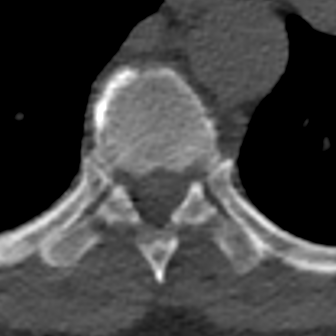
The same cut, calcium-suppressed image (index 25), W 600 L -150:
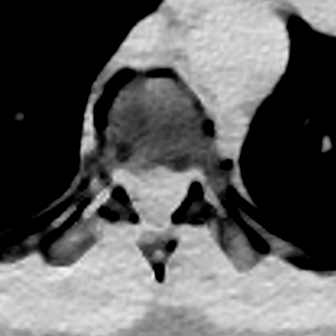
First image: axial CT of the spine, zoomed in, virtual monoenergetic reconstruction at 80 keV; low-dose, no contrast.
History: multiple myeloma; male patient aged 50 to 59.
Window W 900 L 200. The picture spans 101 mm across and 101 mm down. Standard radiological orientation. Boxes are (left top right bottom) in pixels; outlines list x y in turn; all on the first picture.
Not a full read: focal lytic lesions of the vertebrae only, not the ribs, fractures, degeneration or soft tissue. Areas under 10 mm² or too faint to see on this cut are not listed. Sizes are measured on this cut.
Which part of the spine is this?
The slice lies in the thoracic spine.
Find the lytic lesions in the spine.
No lytic lesion is recorded on this cut.